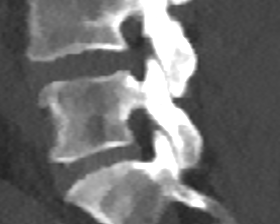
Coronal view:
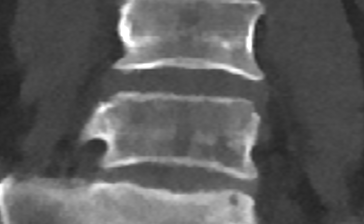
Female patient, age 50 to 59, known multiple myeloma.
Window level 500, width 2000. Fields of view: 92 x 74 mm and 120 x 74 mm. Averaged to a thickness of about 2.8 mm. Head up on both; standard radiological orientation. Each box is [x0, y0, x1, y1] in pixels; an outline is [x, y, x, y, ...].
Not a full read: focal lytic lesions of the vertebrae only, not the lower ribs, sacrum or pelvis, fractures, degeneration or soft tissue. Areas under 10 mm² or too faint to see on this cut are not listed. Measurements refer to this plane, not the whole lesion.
Two enlarged CT reformats of a vertebra, sagittal then coronal, virtual monoenergetic reconstruction at 40 keV; low-dose technique without contrast.
Region: lumbar spine.
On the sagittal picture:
- 10 x 6 mm focal lytic lesion, at [86, 114, 104, 143].
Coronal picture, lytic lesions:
- 11 x 6 mm focal lytic lesion, at [172, 125, 192, 155].
- 14 x 9 mm focal lytic lesion, outline [219, 135, 228, 139, 226, 145, 238, 156, 238, 165, 227, 166, 212, 155, 202, 156, 199, 146, 214, 145].
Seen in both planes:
The lesion at [86, 114, 104, 143] (sagittal) is the one at [199, 135, 238, 166] (coronal): 6 mm front to back, 13 mm side to side, 10 mm tall.